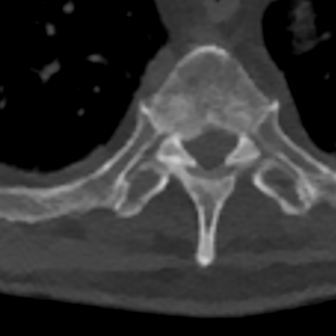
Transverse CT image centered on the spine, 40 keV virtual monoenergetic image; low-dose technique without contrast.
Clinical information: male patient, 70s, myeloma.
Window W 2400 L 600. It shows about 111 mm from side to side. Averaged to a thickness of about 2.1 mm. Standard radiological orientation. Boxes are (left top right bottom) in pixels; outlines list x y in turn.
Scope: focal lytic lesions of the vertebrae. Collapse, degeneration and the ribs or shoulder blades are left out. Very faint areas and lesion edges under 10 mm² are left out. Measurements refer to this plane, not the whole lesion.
Region: thoracic spine.
Levels in the slice: T3 and T4.
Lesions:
No focal lytic lesion is marked on this image.